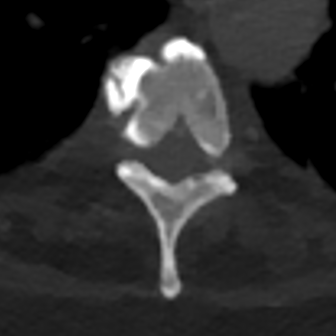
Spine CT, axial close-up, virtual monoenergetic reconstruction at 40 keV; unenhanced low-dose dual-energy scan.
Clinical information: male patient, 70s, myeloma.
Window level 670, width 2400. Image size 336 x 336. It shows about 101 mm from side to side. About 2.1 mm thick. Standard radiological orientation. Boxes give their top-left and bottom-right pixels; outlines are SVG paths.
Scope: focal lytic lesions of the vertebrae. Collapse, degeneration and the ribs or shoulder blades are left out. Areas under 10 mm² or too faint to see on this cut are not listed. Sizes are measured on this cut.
The slice lies in the thoracic spine.
Vertebra: x1=118 y1=40 x2=234 y2=296.
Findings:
No focal lytic lesion is marked on this image.